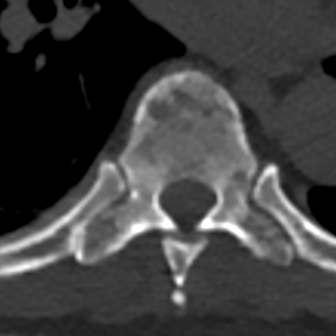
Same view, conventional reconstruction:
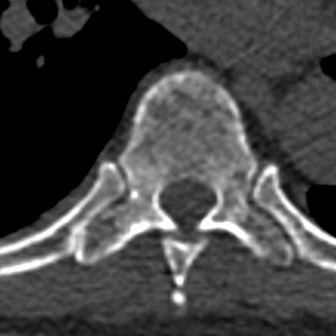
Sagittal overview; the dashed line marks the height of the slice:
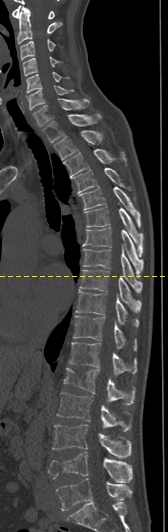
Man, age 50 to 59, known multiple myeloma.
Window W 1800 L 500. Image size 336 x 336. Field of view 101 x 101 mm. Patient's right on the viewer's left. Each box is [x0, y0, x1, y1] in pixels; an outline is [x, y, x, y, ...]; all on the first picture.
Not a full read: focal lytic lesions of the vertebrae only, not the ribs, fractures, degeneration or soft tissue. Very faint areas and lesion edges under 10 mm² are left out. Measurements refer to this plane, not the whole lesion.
First image: transverse CT image centered on the spine, monoenergetic 40 keV image; low-dose technique without contrast.
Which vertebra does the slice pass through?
Levels in the slice: T8 and T9.
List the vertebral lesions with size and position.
- 7 mm lytic lesion, at [150, 103, 173, 120].